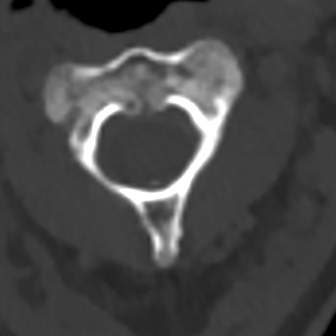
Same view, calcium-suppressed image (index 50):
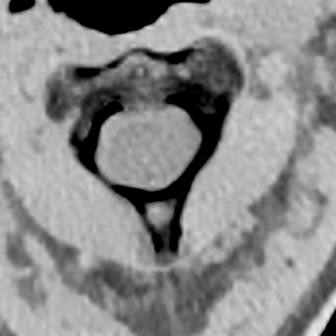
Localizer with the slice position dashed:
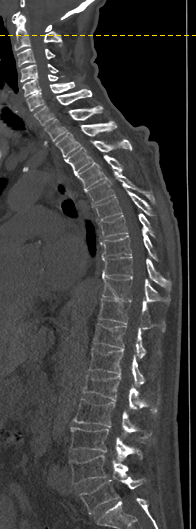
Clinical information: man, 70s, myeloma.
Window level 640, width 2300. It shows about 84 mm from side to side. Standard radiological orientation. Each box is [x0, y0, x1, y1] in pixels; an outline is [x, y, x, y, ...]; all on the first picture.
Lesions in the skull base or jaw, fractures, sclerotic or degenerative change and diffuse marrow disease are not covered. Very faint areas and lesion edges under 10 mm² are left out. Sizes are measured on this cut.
First image: spine CT, axial close-up, monoenergetic 40 keV image; non-contrast, dual-layer spectral CT.
Level: C2.
The vertebra's cross-section is at [46, 41, 240, 266].
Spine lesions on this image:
Focal osteolytic lesion, 11 x 4 mm, outline [131, 56, 144, 56, 160, 64, 165, 74, 156, 74, 144, 63, 125, 65, 124, 62].